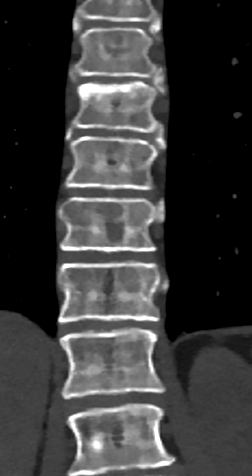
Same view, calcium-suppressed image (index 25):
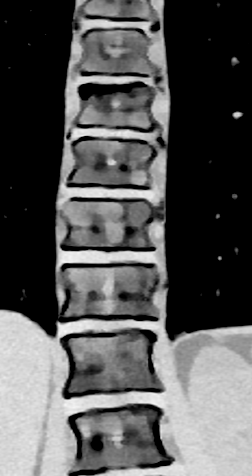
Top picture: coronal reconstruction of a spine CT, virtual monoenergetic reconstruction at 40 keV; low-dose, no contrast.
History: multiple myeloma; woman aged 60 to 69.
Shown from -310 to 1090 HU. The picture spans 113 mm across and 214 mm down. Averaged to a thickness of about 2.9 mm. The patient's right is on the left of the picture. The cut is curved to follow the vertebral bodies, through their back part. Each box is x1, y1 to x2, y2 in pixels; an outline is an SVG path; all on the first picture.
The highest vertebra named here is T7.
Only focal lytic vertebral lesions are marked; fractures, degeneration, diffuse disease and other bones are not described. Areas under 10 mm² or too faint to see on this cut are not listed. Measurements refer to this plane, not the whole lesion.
Levels shown: T7 to L2.
Vertebrae:
T7: x1=79 y1=0 x2=154 y2=20
T8: x1=75 y1=28 x2=154 y2=76
T9: x1=73 y1=82 x2=157 y2=131
T10: x1=66 y1=137 x2=157 y2=188
T11: x1=60 y1=198 x2=154 y2=251
T12: x1=58 y1=262 x2=159 y2=323
L1: x1=60 y1=328 x2=163 y2=397
L2: x1=69 y1=404 x2=174 y2=475
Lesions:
- Osteolytic lesion, partly visible, at x1=141 y1=0 x2=150 y2=16.
- Osteolytic lesion, 9 x 4 mm, at x1=106 y1=142 x2=124 y2=153.
- Osteolytic lesion, 12 x 9 mm, outline M110 217L114 223L121 222L124 224L122 236L117 242H112L108 237V231L105 224Z.
- Osteolytic lesion, 8 x 4 mm, at x1=80 y1=421 x2=89 y2=438.